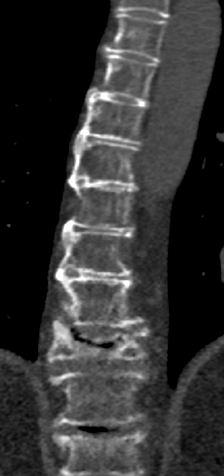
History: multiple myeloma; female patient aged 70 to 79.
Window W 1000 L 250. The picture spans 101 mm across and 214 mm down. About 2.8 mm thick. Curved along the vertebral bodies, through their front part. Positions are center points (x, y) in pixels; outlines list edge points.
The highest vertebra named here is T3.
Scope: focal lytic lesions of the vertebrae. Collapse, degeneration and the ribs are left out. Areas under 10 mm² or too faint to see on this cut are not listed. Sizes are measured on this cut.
Coronal reconstruction of a spine CT, conventional image; non-contrast, dual-layer spectral CT.
Vertebrae in view: T3 to L1.
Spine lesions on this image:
5 mm focal lytic lesion, at center (152, 39). 15 mm focal lytic lesion, at center (119, 77). 6 mm focal lytic lesion, at center (142, 75). 14 mm focal lytic lesion, at center (94, 162). 21 mm focal lytic lesion, outline (92, 190) (102, 193) (115, 193) (117, 197) (123, 197) (123, 199) (118, 199) (113, 205) (115, 207) (115, 214) (120, 217) (119, 219) (121, 220) (122, 225) (106, 222) (112, 205) (105, 199) (102, 201) (106, 203) (105, 204) (95, 205) (89, 195) (89, 192). Focal lytic lesion, 11 mm, at center (117, 463).
Total: six focal lytic lesions. The largest measures 21 mm.